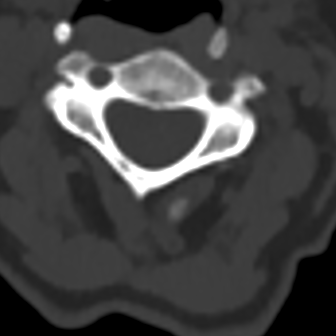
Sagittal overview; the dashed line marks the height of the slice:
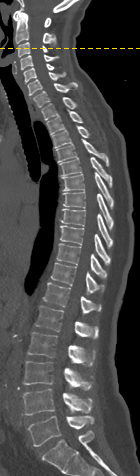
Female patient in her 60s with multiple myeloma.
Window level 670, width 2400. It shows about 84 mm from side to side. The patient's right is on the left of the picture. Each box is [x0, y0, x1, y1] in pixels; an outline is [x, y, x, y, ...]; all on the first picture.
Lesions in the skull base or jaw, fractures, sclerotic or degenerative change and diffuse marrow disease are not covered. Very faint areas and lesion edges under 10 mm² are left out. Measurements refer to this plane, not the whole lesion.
First image: spine CT, axial close-up, 40 keV virtual monoenergetic image; low-dose, no contrast.
The slice passes through C3.
The vertebra's cross-section is at [46, 51, 263, 194].
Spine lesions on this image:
No focal lytic lesion is marked on this image.